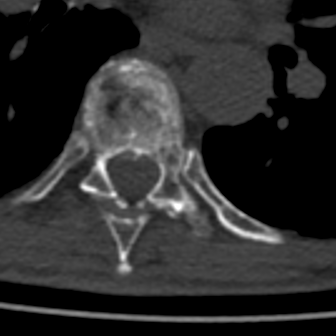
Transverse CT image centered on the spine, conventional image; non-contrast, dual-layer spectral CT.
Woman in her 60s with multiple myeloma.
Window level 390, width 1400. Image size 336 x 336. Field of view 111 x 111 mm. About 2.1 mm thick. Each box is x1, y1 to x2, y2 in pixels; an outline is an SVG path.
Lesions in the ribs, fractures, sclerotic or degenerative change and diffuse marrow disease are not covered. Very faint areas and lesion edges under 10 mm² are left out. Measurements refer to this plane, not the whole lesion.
Thoracic spine.
Vertebra: x1=81 y1=63 x2=208 y2=235.
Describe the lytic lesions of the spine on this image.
No lytic lesion was outlined on this cut.